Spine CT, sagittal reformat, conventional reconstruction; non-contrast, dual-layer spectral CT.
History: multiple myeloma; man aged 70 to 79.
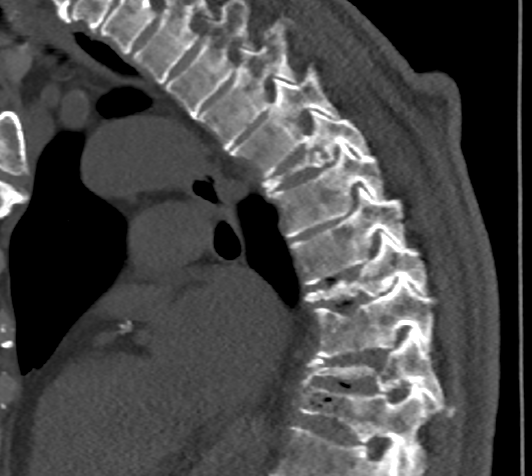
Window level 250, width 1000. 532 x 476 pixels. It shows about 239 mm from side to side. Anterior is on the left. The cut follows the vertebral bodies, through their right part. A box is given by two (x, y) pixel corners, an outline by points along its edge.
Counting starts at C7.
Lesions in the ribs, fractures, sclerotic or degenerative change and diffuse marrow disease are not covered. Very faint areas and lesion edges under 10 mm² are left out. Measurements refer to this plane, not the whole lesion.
The image shows C7 to L1.
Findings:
- Lytic lesion, 9 x 6 mm, at (253, 144)-(267, 160).
- Lytic lesion, 7 x 6 mm, at (305, 258)-(317, 271).
- Lytic lesion, 9 x 6 mm, at (334, 227)-(352, 239).
- Lytic lesion, 5 x 3 mm, at (381, 316)-(391, 323).
- Lytic lesion, 6 x 4 mm, at (407, 360)-(415, 370).
- Lytic lesion, 5 x 4 mm, at (290, 450)-(299, 459).